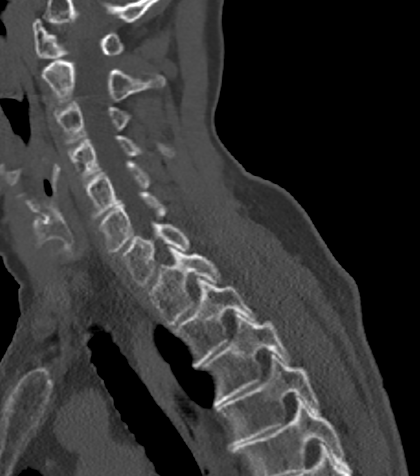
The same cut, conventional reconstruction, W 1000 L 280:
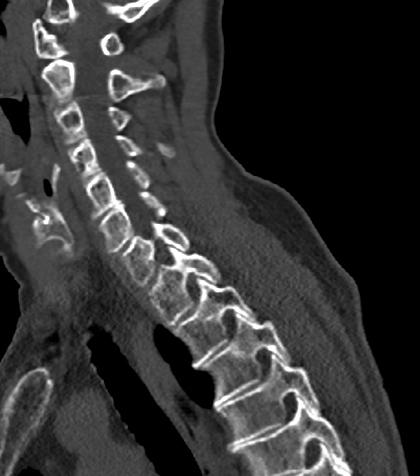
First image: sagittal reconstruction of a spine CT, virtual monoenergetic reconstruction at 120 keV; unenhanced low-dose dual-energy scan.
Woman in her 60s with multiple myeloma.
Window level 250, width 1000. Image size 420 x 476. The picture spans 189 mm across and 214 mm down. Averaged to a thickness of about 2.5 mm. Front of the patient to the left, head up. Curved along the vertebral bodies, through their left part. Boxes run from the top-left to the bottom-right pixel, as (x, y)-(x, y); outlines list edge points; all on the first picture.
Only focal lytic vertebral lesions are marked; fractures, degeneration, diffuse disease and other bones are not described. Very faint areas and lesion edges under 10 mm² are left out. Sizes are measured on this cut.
Vertebrae in view: C1 to T6.
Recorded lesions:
Osteolytic lesion, 7 mm, at (63, 112)-(78, 125).
Osteolytic lesion, 8 mm, at (160, 301)-(172, 314).